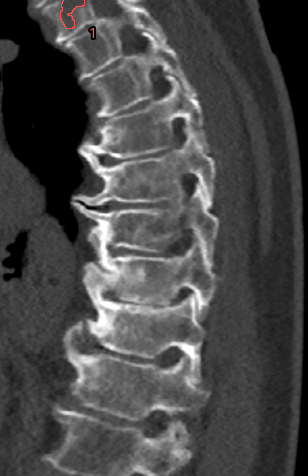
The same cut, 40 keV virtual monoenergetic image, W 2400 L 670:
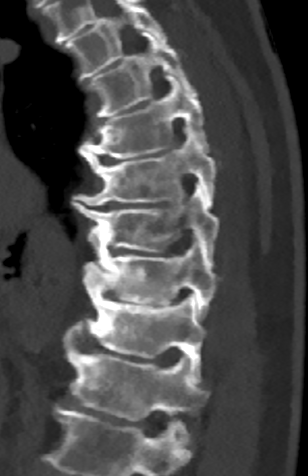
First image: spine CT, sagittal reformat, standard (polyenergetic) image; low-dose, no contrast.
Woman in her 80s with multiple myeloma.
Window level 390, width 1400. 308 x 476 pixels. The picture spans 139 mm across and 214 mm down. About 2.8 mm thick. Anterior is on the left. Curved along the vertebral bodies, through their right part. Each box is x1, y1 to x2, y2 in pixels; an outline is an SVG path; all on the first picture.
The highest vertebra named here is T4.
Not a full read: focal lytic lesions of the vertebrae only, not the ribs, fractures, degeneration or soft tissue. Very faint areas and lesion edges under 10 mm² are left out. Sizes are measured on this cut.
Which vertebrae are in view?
The image shows T4 to L1.
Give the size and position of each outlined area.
1. Partly shown focal lytic lesion, outline M64 0H83V4L76 5L66 14L70 16L73 21V26L71 27H66L61 18Z.